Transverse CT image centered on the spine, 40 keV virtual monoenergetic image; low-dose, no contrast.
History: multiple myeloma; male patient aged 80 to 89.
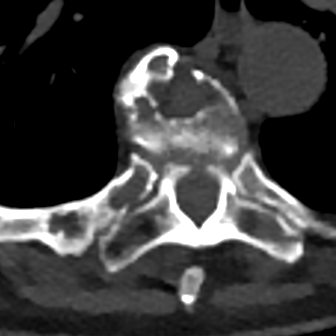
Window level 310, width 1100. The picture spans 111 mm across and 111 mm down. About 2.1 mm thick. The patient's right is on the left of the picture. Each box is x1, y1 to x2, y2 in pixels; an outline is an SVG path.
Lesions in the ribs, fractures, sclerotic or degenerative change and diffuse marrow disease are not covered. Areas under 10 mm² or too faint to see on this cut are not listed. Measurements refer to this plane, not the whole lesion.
Thoracic spine.
The slice cuts parts of T7 and T8.
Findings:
Lytic lesion, 29 mm, outline M179 64L187 68L198 84L209 82L222 95V101L207 105L190 117H166L156 111L149 120L138 119L135 101L144 97L154 108L157 103L149 91L150 86L154 82H168Z.
Lytic lesion, 7 mm, at x1=149 y1=56 x2=166 y2=69.